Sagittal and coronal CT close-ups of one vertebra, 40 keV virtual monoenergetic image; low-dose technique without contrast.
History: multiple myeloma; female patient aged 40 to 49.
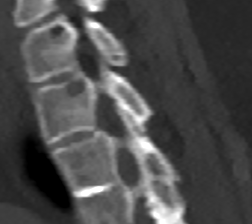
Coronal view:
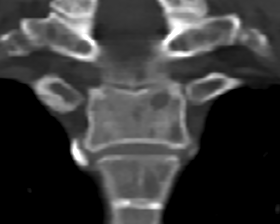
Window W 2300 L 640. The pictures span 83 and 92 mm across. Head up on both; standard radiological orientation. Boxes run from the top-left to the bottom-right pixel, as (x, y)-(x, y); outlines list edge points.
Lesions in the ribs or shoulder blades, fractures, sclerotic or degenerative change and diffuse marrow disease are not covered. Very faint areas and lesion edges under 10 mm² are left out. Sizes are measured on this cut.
Region: cervical and thoracic spine.
The pictures are centered on T2. Neighbors in view: C7, T1, T3 and T4.
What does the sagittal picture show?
| Label | Size on this cut | Position |
|---|---|---|
| focal lytic lesion | 4 by 3 mm | (50, 24)-(62, 36) |
| focal lytic lesion | 6 by 5 mm | (67, 81)-(84, 96) |
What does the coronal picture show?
| Label | Size on this cut | Position |
|---|---|---|
| focal lytic lesion | 7 by 5 mm | (150, 91)-(167, 109) |
| focal lytic lesion | 6 by 3 mm | (171, 122)-(181, 139) |
| focal lytic lesion | 6 by 4 mm | (144, 173)-(156, 190) |
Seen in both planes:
Sagittal (67, 81)-(84, 96) matches coronal (150, 91)-(167, 109); AP 6 mm, transverse 6 mm, craniocaudal 6 mm.